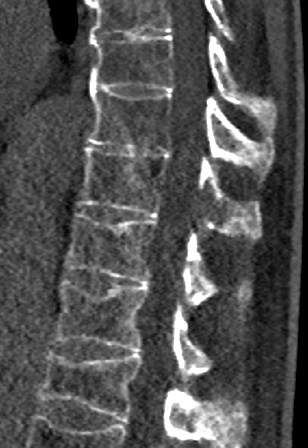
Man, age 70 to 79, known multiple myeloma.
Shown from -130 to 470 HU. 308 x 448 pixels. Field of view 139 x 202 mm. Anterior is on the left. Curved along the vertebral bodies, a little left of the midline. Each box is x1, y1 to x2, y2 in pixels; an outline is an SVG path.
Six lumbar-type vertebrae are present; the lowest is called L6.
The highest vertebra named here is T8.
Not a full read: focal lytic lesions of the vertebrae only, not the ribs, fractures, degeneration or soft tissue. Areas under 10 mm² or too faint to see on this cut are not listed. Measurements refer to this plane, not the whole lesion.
Spine CT, sagittal reformat, standard (polyenergetic) image; low-dose technique without contrast.
Levels shown: T8 to L3.
Findings:
Lytic lesion, 1.1 x 0.7 cm, at x1=102 y1=1 x2=122 y2=20. 1.6 x 1.2 cm lytic lesion, outline M104 43L109 44L107 46L108 53L119 54L126 57V59L121 61L119 63L120 65L115 69V75H106L101 67L103 63V49L101 45Z. Lytic lesion, 0.5 x 0.3 cm, at x1=104 y1=180 x2=113 y2=187. 0.8 x 0.6 cm lytic lesion, in 2 parts (size of the first), x1=149 y1=160 x2=161 y2=177 and x1=143 y1=179 x2=158 y2=192. Lytic lesion, 1.4 x 0.7 cm, at x1=95 y1=229 x2=117 y2=250. 0.8 x 0.6 cm lytic lesion, at x1=49 y1=376 x2=63 y2=391. 1.0 x 0.7 cm lytic lesion, at x1=41 y1=431 x2=61 y2=446.
Total: seven lytic lesions. Largest: 1.6 x 1.2 cm.